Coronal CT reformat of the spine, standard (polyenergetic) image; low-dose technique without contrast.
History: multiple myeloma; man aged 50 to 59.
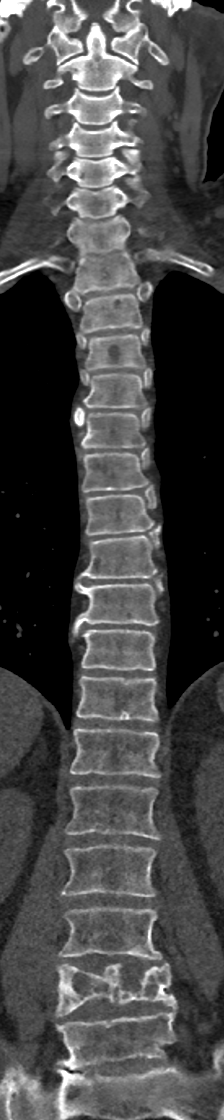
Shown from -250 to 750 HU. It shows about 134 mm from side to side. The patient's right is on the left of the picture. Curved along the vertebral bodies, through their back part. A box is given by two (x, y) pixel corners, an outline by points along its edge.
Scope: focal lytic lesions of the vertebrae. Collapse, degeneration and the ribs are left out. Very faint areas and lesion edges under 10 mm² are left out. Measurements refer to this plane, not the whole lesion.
Vertebrae in view: C1 to L5.
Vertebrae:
C1: (23, 23)-(168, 64); C2: (44, 22)-(152, 91); C3: (44, 87)-(146, 124); C4: (49, 120)-(139, 156); C5: (47, 149)-(141, 187); C6: (45, 177)-(149, 218); C7: (67, 215)-(148, 252); T1: (73, 249)-(138, 292); T2: (80, 294)-(141, 332); T3: (85, 335)-(144, 369); T4: (83, 374)-(146, 408); T5: (82, 413)-(144, 447); T6: (83, 453)-(147, 491); T7: (86, 495)-(153, 534); T8: (82, 535)-(157, 577); T9: (74, 584)-(158, 630); T10: (82, 630)-(155, 670); T11: (77, 676)-(158, 720); T12: (70, 729)-(160, 777); L1: (65, 785)-(160, 839); L2: (62, 845)-(155, 896); L3: (59, 907)-(162, 959); L4: (55, 963)-(176, 1016); L5: (56, 1012)-(176, 1069)
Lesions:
[{"label": "focal osteolytic lesion", "size": "6 by 4 mm", "location": "(114, 300)-(120, 308)"},
{"label": "focal osteolytic lesion", "size": "10 by 7 mm", "location": "(108, 345)-(120, 360)"},
{"label": "focal osteolytic lesion", "size": "5 by 4 mm", "location": "(115, 515)-(121, 521)"},
{"label": "focal osteolytic lesion", "size": "9 by 4 mm", "location": "(93, 558)-(100, 572)"},
{"label": "focal osteolytic lesion", "size": "9 by 5 mm", "location": "in 2 parts (size of the first), (80, 929)-(92, 943) and (77, 925)-(89, 934)"},
{"label": "focal osteolytic lesion", "size": "12 by 10 mm", "location": "in 2 parts (size of the first), (73, 973)-(90, 991) and (95, 985)-(111, 992)"},
{"label": "focal osteolytic lesion", "size": "8 by 6 mm", "location": "(145, 984)-(157, 993)"}]